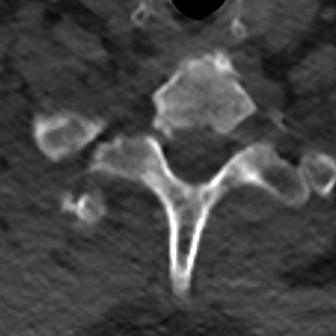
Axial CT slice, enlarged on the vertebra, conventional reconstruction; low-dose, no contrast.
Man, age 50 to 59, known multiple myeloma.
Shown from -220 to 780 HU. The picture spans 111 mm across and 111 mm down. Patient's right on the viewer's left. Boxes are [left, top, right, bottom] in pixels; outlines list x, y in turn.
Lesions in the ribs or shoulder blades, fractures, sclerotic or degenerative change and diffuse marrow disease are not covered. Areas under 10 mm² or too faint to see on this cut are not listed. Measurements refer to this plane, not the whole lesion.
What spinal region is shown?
The slice lies in the cervical and thoracic spine.
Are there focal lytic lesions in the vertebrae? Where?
No focal lytic lesion is marked on this image.